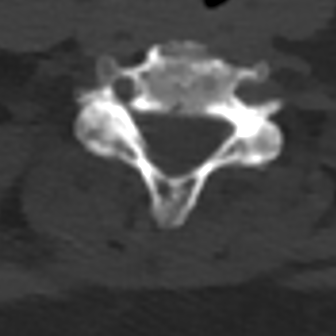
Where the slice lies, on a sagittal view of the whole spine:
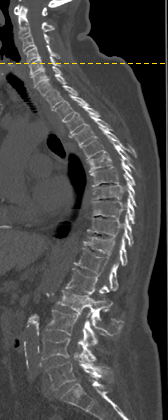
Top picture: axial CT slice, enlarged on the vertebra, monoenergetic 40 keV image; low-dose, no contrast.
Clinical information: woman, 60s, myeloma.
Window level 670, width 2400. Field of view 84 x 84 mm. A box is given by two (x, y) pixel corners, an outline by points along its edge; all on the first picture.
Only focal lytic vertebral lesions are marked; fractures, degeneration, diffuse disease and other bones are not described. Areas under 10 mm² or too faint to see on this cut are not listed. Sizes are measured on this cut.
The slice cuts parts of C5 and C6.
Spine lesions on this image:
No lytic lesion was outlined on this cut.